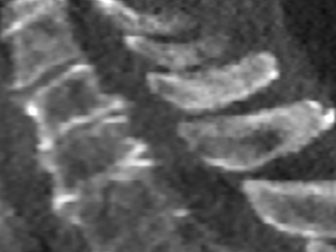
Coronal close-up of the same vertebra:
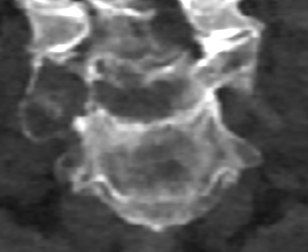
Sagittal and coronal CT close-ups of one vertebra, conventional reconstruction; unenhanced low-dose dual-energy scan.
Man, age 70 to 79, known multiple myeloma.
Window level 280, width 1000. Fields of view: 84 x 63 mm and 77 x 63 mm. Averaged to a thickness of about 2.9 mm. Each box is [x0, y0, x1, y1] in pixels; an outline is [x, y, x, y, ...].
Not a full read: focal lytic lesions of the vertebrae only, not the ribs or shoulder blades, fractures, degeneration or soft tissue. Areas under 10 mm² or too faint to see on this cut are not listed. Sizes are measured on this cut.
The pictures show the cervical and thoracic spine.
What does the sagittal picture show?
5 x 3 mm lytic lesion, at [38, 22, 55, 35].
10 x 6 mm lytic lesion, outline [73, 81, 82, 83, 87, 104, 82, 109, 58, 114, 64, 108].
5 x 4 mm lytic lesion, at [70, 159, 87, 177].
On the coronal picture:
21 x 9 mm lytic lesion, at [97, 81, 181, 116].
6 x 5 mm lytic lesion, at [159, 160, 181, 178].
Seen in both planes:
Sagittal [58, 81, 87, 114] matches coronal [97, 81, 181, 116]; AP 7 mm, transverse 21 mm, craniocaudal 9 mm.
The lesion at [70, 159, 87, 177] (sagittal) is the one at [159, 160, 181, 178] (coronal): 4 mm front to back, 6 mm side to side, 5 mm tall.